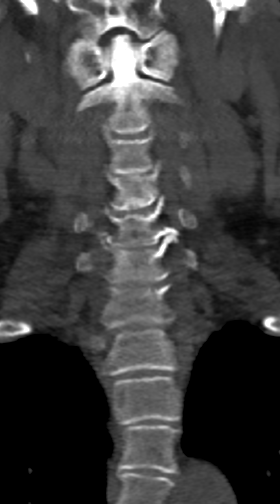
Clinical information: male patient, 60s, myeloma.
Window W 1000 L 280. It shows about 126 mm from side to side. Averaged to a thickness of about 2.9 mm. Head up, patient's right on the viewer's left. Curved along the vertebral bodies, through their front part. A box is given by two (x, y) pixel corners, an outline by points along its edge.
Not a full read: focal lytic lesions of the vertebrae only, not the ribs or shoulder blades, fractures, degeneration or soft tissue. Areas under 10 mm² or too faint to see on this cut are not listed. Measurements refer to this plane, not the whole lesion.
Spine CT, coronal reformat, conventional image; low-dose technique without contrast.
The image shows C1 to T4.
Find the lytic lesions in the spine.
No lytic lesion was outlined on this cut.